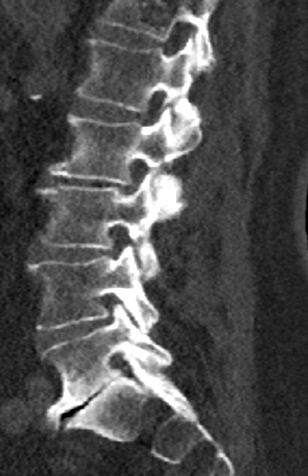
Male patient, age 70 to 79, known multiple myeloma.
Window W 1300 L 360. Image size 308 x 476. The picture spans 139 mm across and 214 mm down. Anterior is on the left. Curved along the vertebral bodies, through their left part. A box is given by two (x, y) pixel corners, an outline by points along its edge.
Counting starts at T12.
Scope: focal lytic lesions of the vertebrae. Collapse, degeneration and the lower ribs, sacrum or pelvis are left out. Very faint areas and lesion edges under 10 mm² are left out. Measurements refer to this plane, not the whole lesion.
Sagittal CT reformat of the spine, conventional reconstruction; non-contrast, dual-layer spectral CT.
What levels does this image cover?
The image shows T12 to L5.
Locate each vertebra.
T12: (99, 0)-(216, 64)
L1: (78, 37)-(204, 117)
L2: (50, 106)-(201, 215)
L3: (39, 172)-(175, 275)
L4: (29, 246)-(157, 331)
L5: (43, 305)-(170, 416)
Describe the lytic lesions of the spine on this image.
Partly shown osteolytic lesion, in 2 parts, (139, 0)-(181, 27) and (184, 0)-(200, 11).
8 mm osteolytic lesion, at (86, 206)-(103, 218).